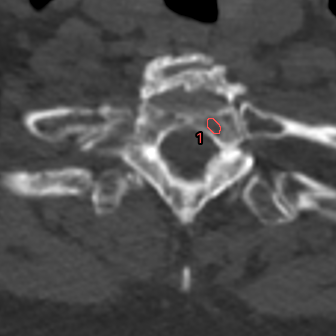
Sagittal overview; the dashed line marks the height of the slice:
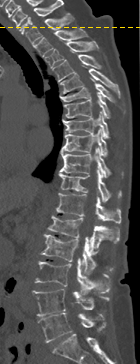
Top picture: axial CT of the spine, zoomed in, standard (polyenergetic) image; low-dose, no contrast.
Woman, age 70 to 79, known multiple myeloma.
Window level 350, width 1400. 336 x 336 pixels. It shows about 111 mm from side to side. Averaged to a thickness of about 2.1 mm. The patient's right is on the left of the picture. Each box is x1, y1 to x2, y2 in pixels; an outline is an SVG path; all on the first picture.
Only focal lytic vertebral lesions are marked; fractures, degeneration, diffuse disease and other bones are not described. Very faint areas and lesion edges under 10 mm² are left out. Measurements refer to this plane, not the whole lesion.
The slice cuts parts of C7, T1 and T2.
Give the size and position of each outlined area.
1. 0.5 x 0.3 cm lytic lesion, at x1=208 y1=119 x2=219 y2=132.